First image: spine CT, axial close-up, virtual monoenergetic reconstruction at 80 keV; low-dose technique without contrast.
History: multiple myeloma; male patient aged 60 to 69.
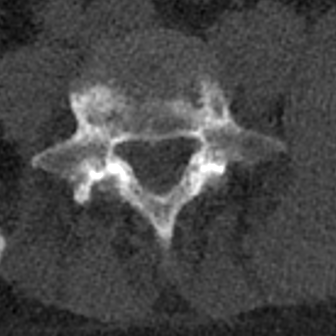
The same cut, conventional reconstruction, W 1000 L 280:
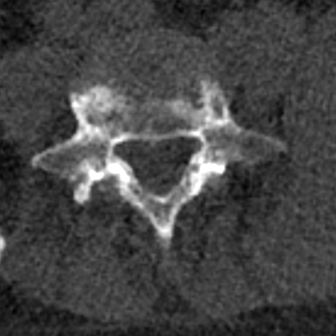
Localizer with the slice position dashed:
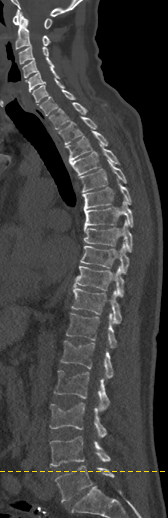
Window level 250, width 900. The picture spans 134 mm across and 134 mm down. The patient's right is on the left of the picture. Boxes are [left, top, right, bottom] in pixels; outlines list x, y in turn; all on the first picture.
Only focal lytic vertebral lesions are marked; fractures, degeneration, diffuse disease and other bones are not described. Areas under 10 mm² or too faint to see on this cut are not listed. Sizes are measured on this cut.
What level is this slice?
Level: L5.
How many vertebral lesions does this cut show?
One focal osteolytic lesion.
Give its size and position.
- 13 x 7 mm focal osteolytic lesion, at [152, 117, 185, 133].